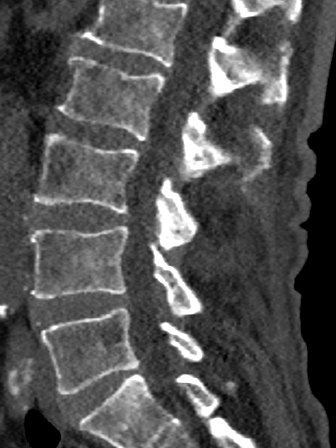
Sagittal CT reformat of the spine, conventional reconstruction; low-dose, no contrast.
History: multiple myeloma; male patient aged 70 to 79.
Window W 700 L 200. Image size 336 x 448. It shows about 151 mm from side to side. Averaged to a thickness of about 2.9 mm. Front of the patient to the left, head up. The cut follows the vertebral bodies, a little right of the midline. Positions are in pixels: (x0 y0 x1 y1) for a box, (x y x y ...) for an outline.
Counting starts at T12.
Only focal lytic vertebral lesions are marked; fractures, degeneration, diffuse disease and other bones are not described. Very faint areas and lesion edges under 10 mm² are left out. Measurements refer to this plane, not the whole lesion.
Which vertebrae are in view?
Levels shown: T12 to L5.
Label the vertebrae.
T12: (230 0 300 28); L1: (84 0 290 102); L2: (59 34 270 178); L3: (34 134 196 248); L4: (30 227 200 314); L5: (41 308 203 393)
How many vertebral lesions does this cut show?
No focal lytic lesion is marked on this image.